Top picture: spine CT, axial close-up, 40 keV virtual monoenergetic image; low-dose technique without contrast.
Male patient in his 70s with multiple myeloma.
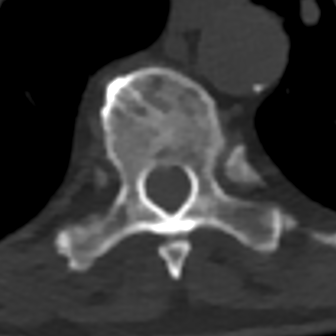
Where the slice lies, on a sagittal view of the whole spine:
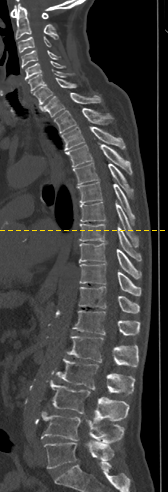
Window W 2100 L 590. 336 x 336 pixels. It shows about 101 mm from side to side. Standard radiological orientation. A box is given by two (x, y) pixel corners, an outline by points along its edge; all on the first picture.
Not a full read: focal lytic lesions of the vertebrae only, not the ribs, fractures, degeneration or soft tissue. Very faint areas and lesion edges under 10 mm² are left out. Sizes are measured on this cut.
Levels in the slice: T7 and T8.
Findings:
4 by 3 mm focal osteolytic lesion, at (150, 78)-(161, 90).
In all, one focal osteolytic lesion on this image.